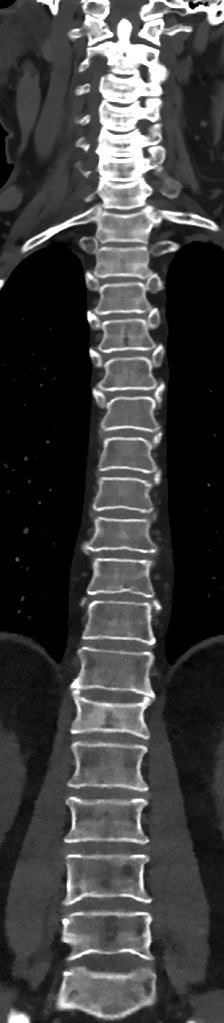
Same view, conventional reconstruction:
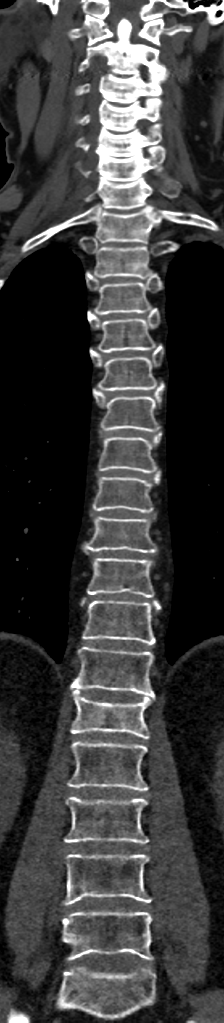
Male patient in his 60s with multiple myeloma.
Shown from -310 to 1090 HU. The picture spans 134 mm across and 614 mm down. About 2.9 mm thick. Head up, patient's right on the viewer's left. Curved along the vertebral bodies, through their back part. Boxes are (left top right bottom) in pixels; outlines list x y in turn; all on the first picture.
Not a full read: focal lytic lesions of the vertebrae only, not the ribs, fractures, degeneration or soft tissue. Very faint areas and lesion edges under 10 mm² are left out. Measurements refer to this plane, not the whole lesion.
Top picture: coronal CT reformat of the spine, virtual monoenergetic reconstruction at 40 keV; low-dose, no contrast.
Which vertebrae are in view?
Vertebrae in view: C1 to L5.
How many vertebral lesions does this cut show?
Nine focal lytic lesions.
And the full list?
Focal lytic lesion, 12 mm, at (123 327 130 345).
Focal lytic lesion, 7 mm, at (107 442 115 452).
Focal lytic lesion, 12 mm, at (85 651 95 669).
Focal lytic lesion, 11 mm, at (102 710 117 727).
Focal lytic lesion, 12 mm, at (80 754 94 771).
Focal lytic lesion, 8 mm, at (123 760 135 767).
Focal lytic lesion, 9 mm, at (129 812 135 825).
Focal lytic lesion, 8 mm, at (122 865 134 875).
Focal lytic lesion, 13 mm, at (101 927 117 941).